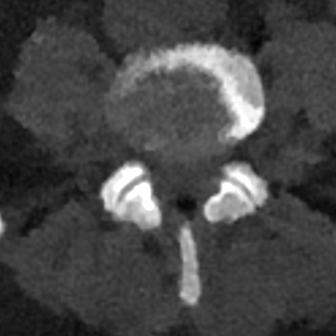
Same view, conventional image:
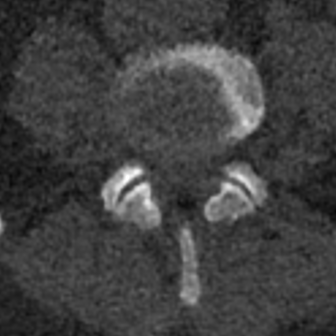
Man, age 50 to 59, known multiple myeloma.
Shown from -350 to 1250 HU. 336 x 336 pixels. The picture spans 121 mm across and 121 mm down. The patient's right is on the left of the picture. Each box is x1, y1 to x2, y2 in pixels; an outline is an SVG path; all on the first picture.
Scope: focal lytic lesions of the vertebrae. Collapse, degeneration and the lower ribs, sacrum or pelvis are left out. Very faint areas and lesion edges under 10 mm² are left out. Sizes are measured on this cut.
Top picture: axial CT of the spine, zoomed in, 40 keV virtual monoenergetic image; low-dose, no contrast.
Lumbar spine.
Vertebra: x1=115 y1=44 x2=263 y2=304.
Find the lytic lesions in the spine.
No lytic lesion is recorded on this cut.